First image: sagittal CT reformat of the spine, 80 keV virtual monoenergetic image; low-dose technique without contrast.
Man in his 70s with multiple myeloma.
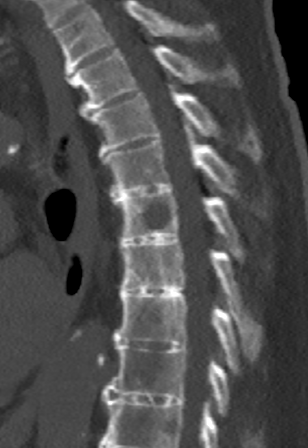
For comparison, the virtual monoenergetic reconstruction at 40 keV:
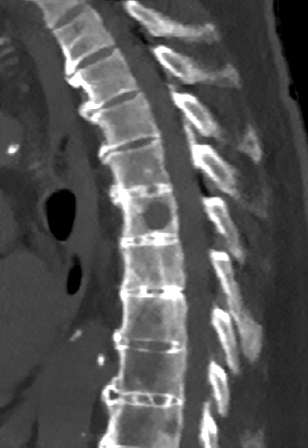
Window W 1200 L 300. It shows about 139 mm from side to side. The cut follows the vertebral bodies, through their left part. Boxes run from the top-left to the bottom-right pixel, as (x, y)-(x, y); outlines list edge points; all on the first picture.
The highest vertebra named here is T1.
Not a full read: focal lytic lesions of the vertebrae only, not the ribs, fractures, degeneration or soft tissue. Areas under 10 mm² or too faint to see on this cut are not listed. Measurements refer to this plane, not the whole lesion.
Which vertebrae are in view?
Vertebrae in view: T1 to T10.
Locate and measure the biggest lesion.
Focal lytic lesion, 2.1 x 1.4 cm, at (125, 352)-(161, 387).
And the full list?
Focal lytic lesion, 1.3 x 1.2 cm, at (143, 203)-(170, 228).
Focal lytic lesion, 2.1 x 1.4 cm, at (125, 352)-(161, 387).
Focal lytic lesion, 1.8 x 1.2 cm, at (121, 412)-(148, 444).
Focal lytic lesion, 0.7 x 0.5 cm, at (166, 419)-(176, 432).